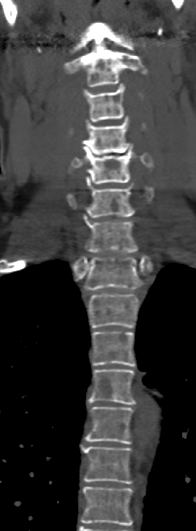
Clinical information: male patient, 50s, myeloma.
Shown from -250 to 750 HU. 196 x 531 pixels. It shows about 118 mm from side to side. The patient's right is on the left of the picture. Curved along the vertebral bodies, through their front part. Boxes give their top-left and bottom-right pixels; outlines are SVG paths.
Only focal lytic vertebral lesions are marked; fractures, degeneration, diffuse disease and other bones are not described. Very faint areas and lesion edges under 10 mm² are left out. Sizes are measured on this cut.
Coronal CT reformat of the spine, standard (polyenergetic) image; non-contrast, dual-layer spectral CT.
The image shows C1 to T8.
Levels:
C1: x1=75 y1=23 x2=131 y2=49; C2: x1=65 y1=41 x2=146 y2=86; C3: x1=84 y1=85 x2=124 y2=120; C4: x1=83 y1=118 x2=130 y2=153; C5: x1=71 y1=147 x2=151 y2=183; C6: x1=66 y1=179 x2=153 y2=217; C7: x1=86 y1=218 x2=137 y2=252; T1: x1=85 y1=257 x2=140 y2=289; T2: x1=89 y1=294 x2=138 y2=327; T3: x1=91 y1=331 x2=135 y2=365; T4: x1=89 y1=369 x2=134 y2=404; T5: x1=86 y1=407 x2=132 y2=443; T6: x1=84 y1=447 x2=130 y2=483; T7: x1=81 y1=487 x2=132 y2=525; T8: x1=79 y1=527 x2=127 y2=530
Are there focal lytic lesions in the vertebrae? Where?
| Finding | Size | Location |
|---|---|---|
| osteolytic lesion | 0.5 x 0.3 cm | in 2 parts (size of the first), x1=98 y1=60 x2=103 y2=68 and x1=91 y1=74 x2=96 y2=80 |
| osteolytic lesion | 0.5 x 0.4 cm | x1=113 y1=95 x2=119 y2=101 |
| osteolytic lesion | 1.0 x 0.6 cm, attenuation near 70 HU | x1=104 y1=160 x2=119 y2=169 |
| osteolytic lesion | 0.7 x 0.5 cm | x1=110 y1=199 x2=117 y2=210 |
| osteolytic lesion | 0.8 x 0.5 cm | x1=95 y1=238 x2=104 y2=249 |
| osteolytic lesion | 0.6 x 0.5 cm | x1=88 y1=279 x2=96 y2=286 |
| osteolytic lesion | 0.4 x 0.3 cm | x1=94 y1=300 x2=98 y2=305 |
| osteolytic lesion | 0.6 x 0.3 cm | x1=95 y1=311 x2=99 y2=319 |
| osteolytic lesion | 0.5 x 0.3 cm | x1=109 y1=352 x2=115 y2=357 |
| osteolytic lesion | 0.8 x 0.5 cm | x1=118 y1=333 x2=127 y2=344 |
| osteolytic lesion | 1.3 x 0.8 cm, attenuation near 70 HU | x1=98 y1=378 x2=111 y2=398 |
| osteolytic lesion | 0.9 x 0.5 cm | x1=117 y1=423 x2=125 y2=437 |
| osteolytic lesion | 0.4 x 0.3 cm | x1=107 y1=466 x2=112 y2=470 |